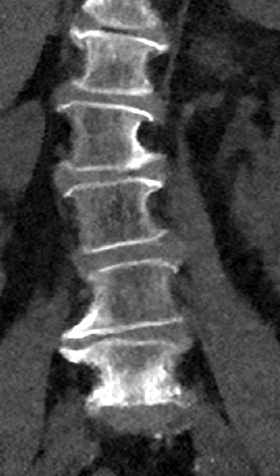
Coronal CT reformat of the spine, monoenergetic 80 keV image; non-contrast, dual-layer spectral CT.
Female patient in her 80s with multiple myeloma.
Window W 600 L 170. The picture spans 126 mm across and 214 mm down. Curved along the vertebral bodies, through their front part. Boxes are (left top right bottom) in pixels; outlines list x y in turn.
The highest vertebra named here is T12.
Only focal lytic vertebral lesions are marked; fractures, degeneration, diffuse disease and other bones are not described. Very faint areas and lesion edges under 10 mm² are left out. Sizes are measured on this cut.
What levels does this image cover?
The image shows T12 to L5.
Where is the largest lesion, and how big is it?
- Lytic lesion, 12 x 6 mm, at (110 193 123 220).